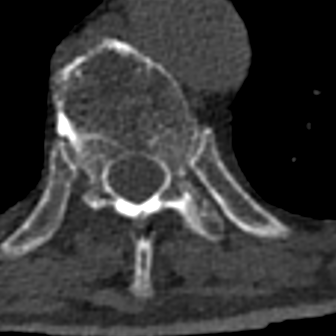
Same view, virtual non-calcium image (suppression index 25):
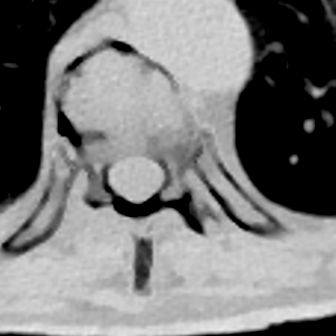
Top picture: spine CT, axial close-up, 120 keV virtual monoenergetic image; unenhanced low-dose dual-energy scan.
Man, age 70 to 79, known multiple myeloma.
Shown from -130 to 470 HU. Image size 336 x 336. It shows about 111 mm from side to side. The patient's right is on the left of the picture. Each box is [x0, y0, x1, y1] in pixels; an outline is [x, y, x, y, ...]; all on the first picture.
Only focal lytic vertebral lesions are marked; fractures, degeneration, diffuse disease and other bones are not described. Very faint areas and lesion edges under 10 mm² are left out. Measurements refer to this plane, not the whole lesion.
Region: thoracic spine.
Spine lesions on this image:
Osteolytic lesion, 27 x 17 mm, outline [103, 51, 113, 51, 134, 61, 136, 67, 126, 84, 128, 93, 116, 105, 112, 100, 95, 100, 93, 103, 74, 103, 69, 107, 67, 93, 91, 83, 90, 78, 83, 73, 85, 64]. 13 x 7 mm osteolytic lesion, outline [154, 72, 163, 75, 167, 80, 159, 95, 162, 98, 161, 109, 153, 108, 152, 98, 144, 93, 153, 80].
Summary: two osteolytic lesions. Largest: 27 x 17 mm.